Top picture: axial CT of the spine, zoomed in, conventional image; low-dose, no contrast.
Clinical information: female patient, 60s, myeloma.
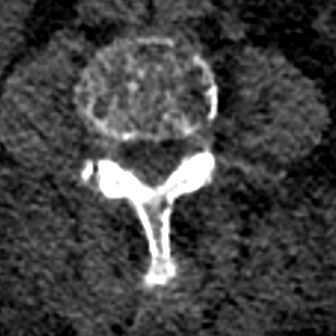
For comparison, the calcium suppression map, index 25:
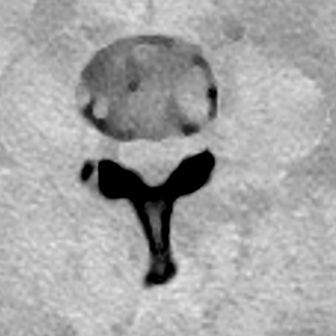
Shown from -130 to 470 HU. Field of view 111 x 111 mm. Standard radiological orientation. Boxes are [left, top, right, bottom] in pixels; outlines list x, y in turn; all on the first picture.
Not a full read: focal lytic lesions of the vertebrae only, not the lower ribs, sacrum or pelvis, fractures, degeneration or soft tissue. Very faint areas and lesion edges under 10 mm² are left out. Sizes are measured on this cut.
The slice lies in the lumbar spine.
Spine lesions on this image:
Osteolytic lesion, 8 mm, seen as 2 separate areas, of which the first was measured, [93, 96, 109, 117] and [78, 92, 89, 102]. Osteolytic lesion, 18 mm, seen as 2 separate areas, of which the first was measured, [176, 68, 209, 120] and [134, 44, 165, 61]; about 10 HU inside.
Total: two osteolytic lesions. The largest measures 18 mm.